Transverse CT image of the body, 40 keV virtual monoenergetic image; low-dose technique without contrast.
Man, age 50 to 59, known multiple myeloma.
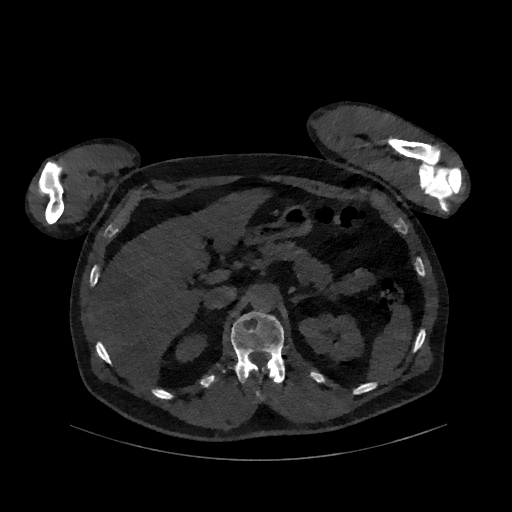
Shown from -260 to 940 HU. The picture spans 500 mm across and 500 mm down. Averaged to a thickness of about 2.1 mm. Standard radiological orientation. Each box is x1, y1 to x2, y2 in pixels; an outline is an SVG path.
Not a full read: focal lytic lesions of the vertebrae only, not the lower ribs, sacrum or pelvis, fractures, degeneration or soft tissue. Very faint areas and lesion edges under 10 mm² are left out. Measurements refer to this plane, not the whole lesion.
Region: thoracic and lumbar spine.
The slice cuts parts of T12 and L1.
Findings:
- 15 mm focal lytic lesion, at x1=243 y1=318 x2=257 y2=329.